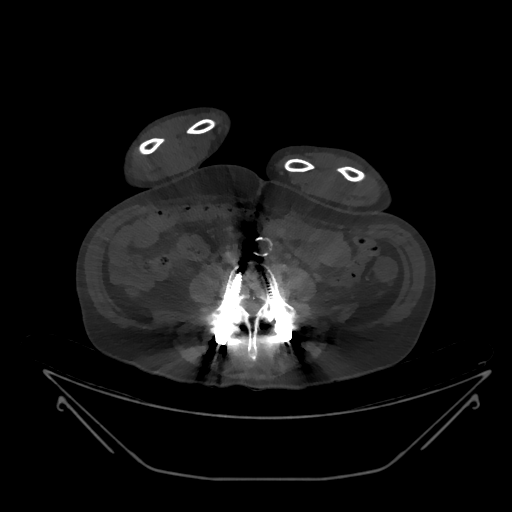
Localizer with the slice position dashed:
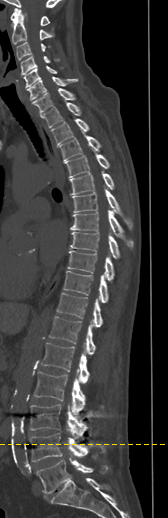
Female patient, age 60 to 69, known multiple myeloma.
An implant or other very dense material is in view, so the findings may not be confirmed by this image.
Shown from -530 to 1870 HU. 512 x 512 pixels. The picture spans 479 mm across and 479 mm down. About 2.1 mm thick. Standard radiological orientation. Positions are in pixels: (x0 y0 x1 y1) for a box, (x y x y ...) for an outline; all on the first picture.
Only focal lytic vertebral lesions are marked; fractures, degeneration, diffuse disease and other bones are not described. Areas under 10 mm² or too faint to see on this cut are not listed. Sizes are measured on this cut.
Top picture: axial CT slice of the trunk, virtual monoenergetic reconstruction at 40 keV; unenhanced low-dose dual-energy scan.
Level: L4.
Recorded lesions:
No focal lytic lesion is marked on this image.